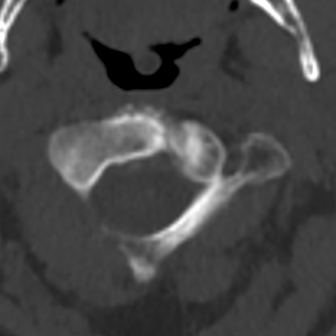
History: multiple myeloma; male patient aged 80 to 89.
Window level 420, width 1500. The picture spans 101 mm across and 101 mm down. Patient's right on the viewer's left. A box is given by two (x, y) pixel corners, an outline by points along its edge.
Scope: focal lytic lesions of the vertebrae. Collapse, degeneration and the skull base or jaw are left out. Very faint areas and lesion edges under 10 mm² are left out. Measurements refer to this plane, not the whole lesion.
Spine CT, axial close-up, conventional image; low-dose technique without contrast.
The slice cuts parts of C1 and C2.
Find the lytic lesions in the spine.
No lytic lesion is recorded on this cut.